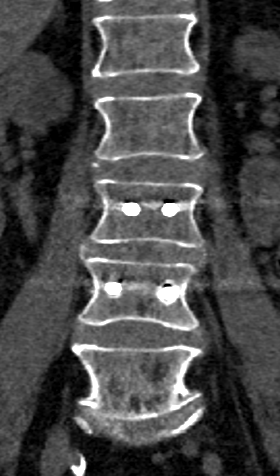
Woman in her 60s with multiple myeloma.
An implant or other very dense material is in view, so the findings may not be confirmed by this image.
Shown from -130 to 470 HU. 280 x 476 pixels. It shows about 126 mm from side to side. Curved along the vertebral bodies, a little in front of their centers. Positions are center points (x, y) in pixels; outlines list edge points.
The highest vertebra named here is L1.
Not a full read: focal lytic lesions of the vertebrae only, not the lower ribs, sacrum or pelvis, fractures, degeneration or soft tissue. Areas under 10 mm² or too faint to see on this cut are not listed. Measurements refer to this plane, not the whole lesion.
Coronal reconstruction of a spine CT, standard (polyenergetic) image; unenhanced low-dose dual-energy scan.
The image shows L1 to L5.
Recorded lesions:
- 6 x 4 mm focal lytic lesion, at center (141, 308).
- 8 x 4 mm focal lytic lesion, in 2 parts (size of the first), center (134, 403) and center (154, 398).
- 10 x 7 mm focal lytic lesion, at center (157, 372); mean about 0 HU.